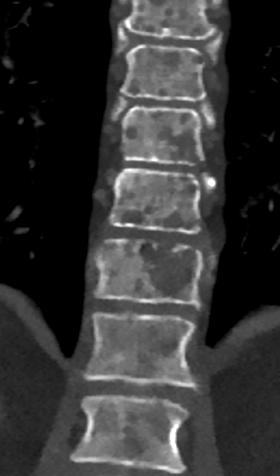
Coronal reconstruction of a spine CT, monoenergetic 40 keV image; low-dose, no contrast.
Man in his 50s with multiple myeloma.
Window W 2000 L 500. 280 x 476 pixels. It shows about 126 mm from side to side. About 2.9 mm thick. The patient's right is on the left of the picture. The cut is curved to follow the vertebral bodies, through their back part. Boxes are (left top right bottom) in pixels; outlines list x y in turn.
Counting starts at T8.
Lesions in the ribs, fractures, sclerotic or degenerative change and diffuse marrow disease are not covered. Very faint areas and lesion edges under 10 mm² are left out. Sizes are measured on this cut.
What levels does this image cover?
Levels shown: T8 to L2.
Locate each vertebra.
T8: (124 0 214 39); T9: (120 46 205 99); T10: (120 106 204 164); T11: (109 169 201 233); T12: (95 238 204 305); L1: (83 313 195 387); L2: (70 395 188 472)
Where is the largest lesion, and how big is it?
32 x 23 mm focal lytic lesion, outline (144 243 155 249 170 249 172 257 175 254 180 256 182 249 194 249 191 280 182 289 188 296 172 297 155 289 155 283 150 279 148 272 154 265 145 261 139 253).
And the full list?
- 4 x 3 mm focal lytic lesion, at (129 87 138 93).
- 9 x 8 mm focal lytic lesion, in 2 parts (size of the first), (162 52 181 69) and (195 56 204 63).
- 6 x 5 mm focal lytic lesion, at (125 127 136 137).
- 22 x 14 mm focal lytic lesion, in 2 parts (size of the first), outline (164 128 171 129 171 134 173 136 190 129 192 133 191 137 195 142 195 155 199 160 191 161 170 157 171 153 178 151 178 147 176 145 168 144 166 139 159 138 159 135) and (180 113 188 124).
- 15 x 7 mm focal lytic lesion, outline (146 207 151 207 153 210 151 213 145 213 143 215 145 221 140 223 122 221 122 214 126 210 143 211).
- 12 x 6 mm focal lytic lesion, in 2 parts (size of the first), (157 213 182 226) and (179 185 195 196).
- 7 x 4 mm focal lytic lesion, in 2 parts (size of the first), (124 241 134 256) and (134 279 141 291).
- 32 x 23 mm focal lytic lesion, outline (144 243 155 249 170 249 172 257 175 254 180 256 182 249 194 249 191 280 182 289 188 296 172 297 155 289 155 283 150 279 148 272 154 265 145 261 139 253).
- 11 x 8 mm focal lytic lesion, in 3 parts (size of the first), (160 339 177 356), (129 364 156 377) and (137 354 149 361).